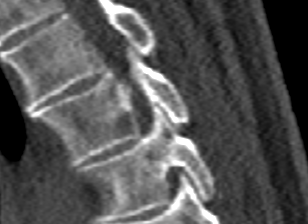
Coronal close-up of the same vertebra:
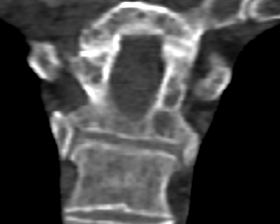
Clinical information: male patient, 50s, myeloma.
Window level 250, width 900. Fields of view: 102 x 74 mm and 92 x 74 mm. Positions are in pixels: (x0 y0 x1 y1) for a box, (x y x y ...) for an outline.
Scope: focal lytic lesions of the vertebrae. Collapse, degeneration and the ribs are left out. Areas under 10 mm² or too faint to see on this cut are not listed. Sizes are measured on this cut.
Two enlarged CT reformats of a vertebra, sagittal then coronal, standard (polyenergetic) image; non-contrast, dual-layer spectral CT.
Thoracic spine.
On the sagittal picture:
Osteolytic lesion, 7 by 4 mm, at (73 116 86 133). 7 by 5 mm osteolytic lesion, at (115 114 131 134).
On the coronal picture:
Osteolytic lesion, partly shown, outline (214 0 238 0 238 8 224 17 217 17 212 12). Osteolytic lesion, 7 by 5 mm, at (153 112 168 133). Osteolytic lesion, 7 by 4 mm, at (164 91 179 107).
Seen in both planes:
Sagittal (115 114 131 134) matches coronal (153 112 168 133); AP 5 mm, transverse 5 mm, craniocaudal 7 mm.